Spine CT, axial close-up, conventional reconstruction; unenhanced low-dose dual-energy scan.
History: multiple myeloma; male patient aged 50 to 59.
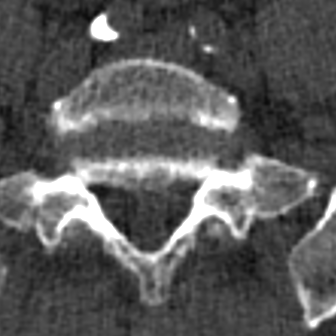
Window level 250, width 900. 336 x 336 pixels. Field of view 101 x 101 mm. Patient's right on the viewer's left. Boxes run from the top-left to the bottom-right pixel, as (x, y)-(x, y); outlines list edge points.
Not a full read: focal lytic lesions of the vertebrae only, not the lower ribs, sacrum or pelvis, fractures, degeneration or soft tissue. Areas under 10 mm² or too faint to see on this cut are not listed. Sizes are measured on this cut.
The slice lies in the lumbar spine.
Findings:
No focal lytic lesion is marked on this image.